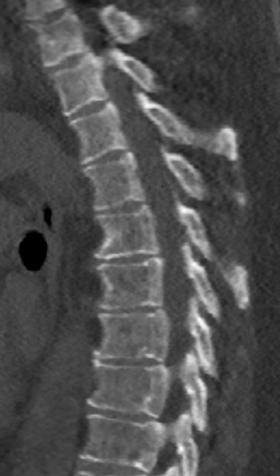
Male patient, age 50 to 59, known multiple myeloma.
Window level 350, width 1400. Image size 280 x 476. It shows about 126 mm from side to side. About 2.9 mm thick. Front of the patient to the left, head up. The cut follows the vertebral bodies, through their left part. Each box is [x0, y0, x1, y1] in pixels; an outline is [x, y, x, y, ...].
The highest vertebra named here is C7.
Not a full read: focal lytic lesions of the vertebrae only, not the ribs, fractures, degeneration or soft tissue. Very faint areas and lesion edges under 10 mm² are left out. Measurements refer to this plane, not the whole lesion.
Sagittal CT reformat of the spine, conventional image; unenhanced low-dose dual-energy scan.
Vertebrae in view: C7 to T10.
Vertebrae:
C7: [27, 0, 65, 19]; T1: [34, 5, 144, 65]; T2: [51, 49, 158, 115]; T3: [70, 93, 236, 162]; T4: [83, 153, 245, 209]; T5: [94, 204, 249, 308]; T6: [98, 244, 219, 318]; T7: [94, 299, 217, 374]; T8: [87, 353, 207, 431]; T9: [80, 413, 199, 475]; T10: [75, 466, 180, 475]
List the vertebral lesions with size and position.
14 mm lytic lesion, at [124, 218, 136, 247]; attenuation near 100 HU.
9 mm lytic lesion, at [117, 274, 132, 287].
5 mm lytic lesion, at [120, 326, 130, 333].
6 mm lytic lesion, at [128, 343, 136, 354].
5 mm lytic lesion, at [129, 451, 137, 460].